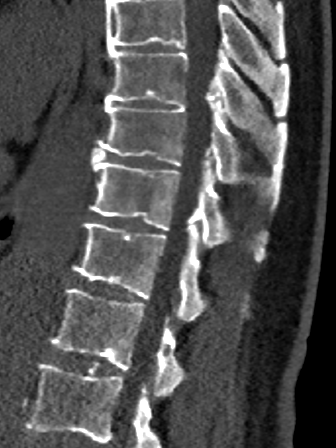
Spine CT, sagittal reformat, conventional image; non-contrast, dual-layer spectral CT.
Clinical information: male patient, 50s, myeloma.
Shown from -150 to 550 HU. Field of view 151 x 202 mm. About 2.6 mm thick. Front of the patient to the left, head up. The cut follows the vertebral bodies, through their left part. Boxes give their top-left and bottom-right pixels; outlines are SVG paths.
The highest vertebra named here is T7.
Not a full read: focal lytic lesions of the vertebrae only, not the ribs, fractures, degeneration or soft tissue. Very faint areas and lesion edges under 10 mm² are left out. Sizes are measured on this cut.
Levels shown: T7 to L2.
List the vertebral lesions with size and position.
- 10 mm focal lytic lesion, in 2 parts (size of the first), x1=120 y1=4 x2=141 y2=21 and x1=126 y1=29 x2=134 y2=40.
- 10 mm focal lytic lesion, at x1=138 y1=192 x2=151 y2=211.